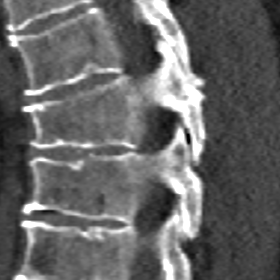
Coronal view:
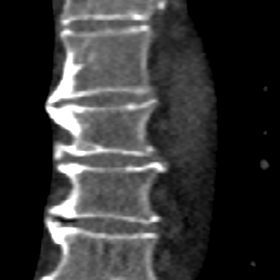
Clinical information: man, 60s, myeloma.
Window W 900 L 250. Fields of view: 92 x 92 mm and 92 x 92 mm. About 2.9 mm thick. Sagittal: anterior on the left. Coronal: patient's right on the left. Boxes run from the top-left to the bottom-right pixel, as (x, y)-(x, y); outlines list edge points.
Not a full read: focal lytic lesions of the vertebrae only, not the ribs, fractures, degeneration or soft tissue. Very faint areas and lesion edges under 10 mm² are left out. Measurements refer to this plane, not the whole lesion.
Sagittal and coronal CT close-ups of one vertebra, conventional image; unenhanced low-dose dual-energy scan.
Thoracic spine.
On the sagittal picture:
- Lytic lesion, 0.4 x 0.3 cm, at (95, 195)-(103, 207).
- Lytic lesion, 1.2 x 0.7 cm, at (33, 239)-(53, 274).
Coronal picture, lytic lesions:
- Lytic lesion, 0.6 x 0.3 cm, at (102, 243)-(110, 259).
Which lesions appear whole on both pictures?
Sagittal (33, 239)-(53, 274) matches coronal (102, 243)-(110, 259).